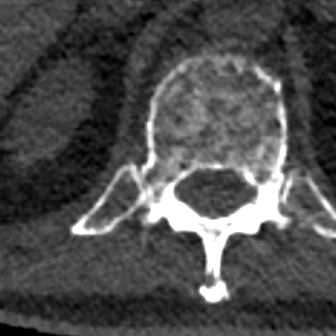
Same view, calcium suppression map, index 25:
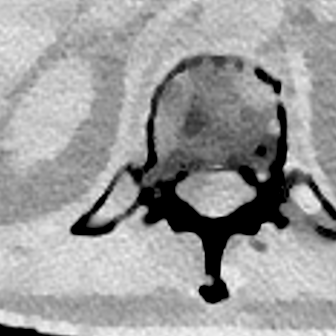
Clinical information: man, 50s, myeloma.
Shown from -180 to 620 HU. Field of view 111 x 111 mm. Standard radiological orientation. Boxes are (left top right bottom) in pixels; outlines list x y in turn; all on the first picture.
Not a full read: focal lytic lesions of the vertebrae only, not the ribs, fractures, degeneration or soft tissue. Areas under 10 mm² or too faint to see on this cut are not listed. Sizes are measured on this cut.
First image: axial CT slice, enlarged on the vertebra, standard (polyenergetic) image; non-contrast, dual-layer spectral CT.
Region: thoracic spine.
Vertebra: (142 56 288 300).
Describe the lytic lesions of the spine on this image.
- Focal lytic lesion, 10 x 8 mm, at (155 131 184 159).
- Focal lytic lesion, 9 x 6 mm, seen as 2 separate areas, of which the first was measured, (233 70 259 89) and (260 88 276 101).